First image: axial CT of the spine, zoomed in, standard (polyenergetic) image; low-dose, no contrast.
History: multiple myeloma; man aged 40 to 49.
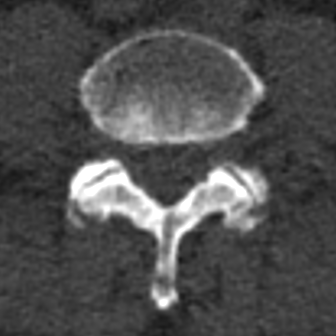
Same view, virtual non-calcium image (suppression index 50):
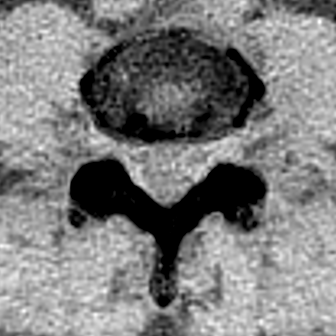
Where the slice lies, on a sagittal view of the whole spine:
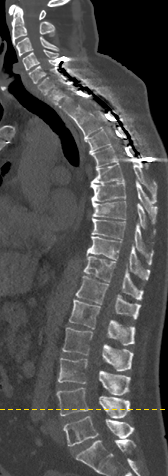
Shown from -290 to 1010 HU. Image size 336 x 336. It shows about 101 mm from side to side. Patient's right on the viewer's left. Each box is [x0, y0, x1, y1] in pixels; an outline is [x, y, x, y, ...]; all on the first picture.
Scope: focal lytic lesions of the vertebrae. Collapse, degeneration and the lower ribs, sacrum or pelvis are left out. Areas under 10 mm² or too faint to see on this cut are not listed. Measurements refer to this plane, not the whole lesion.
Levels in the slice: L4 and L5.
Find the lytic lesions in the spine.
No lytic lesion was outlined on this cut.